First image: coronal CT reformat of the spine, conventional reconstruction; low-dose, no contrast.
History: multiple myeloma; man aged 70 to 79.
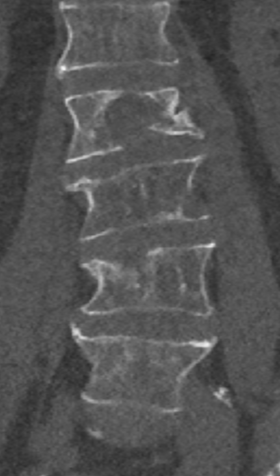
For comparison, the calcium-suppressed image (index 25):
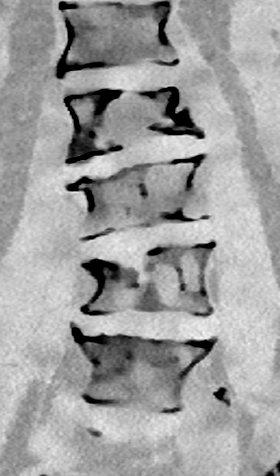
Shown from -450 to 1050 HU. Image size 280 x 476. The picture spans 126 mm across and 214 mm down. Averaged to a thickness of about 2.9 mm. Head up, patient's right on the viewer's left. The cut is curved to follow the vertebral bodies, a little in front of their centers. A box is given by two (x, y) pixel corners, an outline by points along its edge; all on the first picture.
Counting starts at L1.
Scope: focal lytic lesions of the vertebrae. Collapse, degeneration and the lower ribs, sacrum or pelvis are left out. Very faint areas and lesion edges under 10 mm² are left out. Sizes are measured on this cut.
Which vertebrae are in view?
Vertebrae in view: L1 to L5.
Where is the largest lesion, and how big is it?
Osteolytic lesion, 36 x 21 mm, outline (123, 94) (133, 94) (144, 101) (159, 103) (162, 110) (158, 115) (171, 122) (161, 124) (151, 118) (145, 128) (127, 142) (109, 140) (105, 146) (99, 146) (94, 141) (98, 129) (105, 124) (105, 111).
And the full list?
Osteolytic lesion, 36 x 21 mm, outline (123, 94) (133, 94) (144, 101) (159, 103) (162, 110) (158, 115) (171, 122) (161, 124) (151, 118) (145, 128) (127, 142) (109, 140) (105, 146) (99, 146) (94, 141) (98, 129) (105, 124) (105, 111).
Osteolytic lesion, 24 x 15 mm, seen as 2 separate areas, of which the first was measured, (144, 164)-(188, 202) and (105, 187)-(143, 226).
Osteolytic lesion, 9 x 8 mm, at (183, 200)-(203, 217).
Osteolytic lesion, 14 x 10 mm, seen as 2 separate areas, of which the first was measured, (105, 281)-(134, 306) and (137, 266)-(149, 283).
Osteolytic lesion, 19 x 10 mm, seen as 2 separate areas, of which the first was measured, (156, 265)-(177, 305) and (181, 252)-(199, 290).
Osteolytic lesion, 10 x 8 mm, at (133, 362)-(149, 384).
Osteolytic lesion, 8 x 5 mm, at (178, 351)-(190, 366).